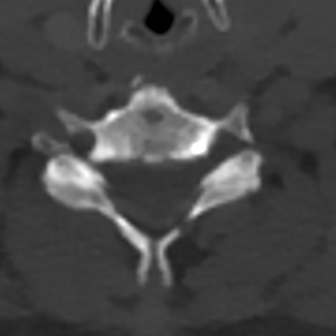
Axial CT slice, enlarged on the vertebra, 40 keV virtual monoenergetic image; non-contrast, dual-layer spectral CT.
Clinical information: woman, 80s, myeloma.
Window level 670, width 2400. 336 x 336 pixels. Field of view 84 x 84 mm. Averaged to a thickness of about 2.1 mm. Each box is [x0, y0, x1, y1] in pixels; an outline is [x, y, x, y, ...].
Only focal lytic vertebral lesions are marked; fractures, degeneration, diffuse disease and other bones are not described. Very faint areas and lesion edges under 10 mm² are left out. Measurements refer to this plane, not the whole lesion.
The slice lies in the cervical spine.
Levels in the slice: C6 and C7.
C6 lies at [32, 87, 259, 285].
Spine lesions on this image:
[{"label": "osteolytic lesion", "size": "0.6 x 0.4 cm", "location": "[141, 110, 162, 124]"}]